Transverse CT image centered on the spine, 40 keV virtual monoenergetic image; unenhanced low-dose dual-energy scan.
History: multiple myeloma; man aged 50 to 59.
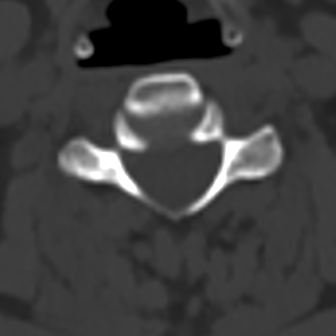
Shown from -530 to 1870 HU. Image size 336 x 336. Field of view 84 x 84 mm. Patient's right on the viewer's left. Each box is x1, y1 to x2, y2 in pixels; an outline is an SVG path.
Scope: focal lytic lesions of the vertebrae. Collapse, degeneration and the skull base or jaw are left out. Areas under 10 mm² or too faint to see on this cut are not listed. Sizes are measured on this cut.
Region: cervical spine.
Levels in the slice: C4 and C5.
Lesions:
No lytic lesion is recorded on this cut.